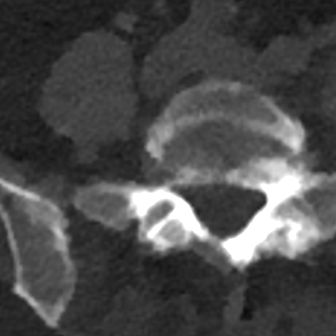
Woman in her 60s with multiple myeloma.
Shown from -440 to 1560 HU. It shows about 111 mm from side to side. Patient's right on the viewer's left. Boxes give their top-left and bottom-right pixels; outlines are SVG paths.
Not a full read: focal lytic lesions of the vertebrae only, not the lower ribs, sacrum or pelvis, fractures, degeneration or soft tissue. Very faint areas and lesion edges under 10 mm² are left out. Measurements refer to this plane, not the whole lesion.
Transverse CT image centered on the spine, monoenergetic 40 keV image; low-dose technique without contrast.
The slice lies in the lumbar spine.
The vertebra's cross-section is at x1=147 y1=82 x2=303 y2=255.
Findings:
No lytic lesion was outlined on this cut.